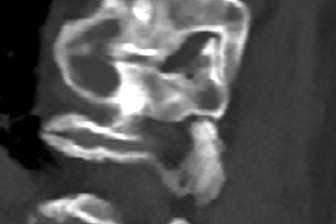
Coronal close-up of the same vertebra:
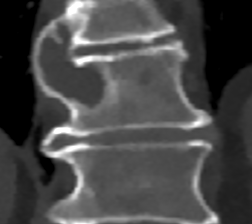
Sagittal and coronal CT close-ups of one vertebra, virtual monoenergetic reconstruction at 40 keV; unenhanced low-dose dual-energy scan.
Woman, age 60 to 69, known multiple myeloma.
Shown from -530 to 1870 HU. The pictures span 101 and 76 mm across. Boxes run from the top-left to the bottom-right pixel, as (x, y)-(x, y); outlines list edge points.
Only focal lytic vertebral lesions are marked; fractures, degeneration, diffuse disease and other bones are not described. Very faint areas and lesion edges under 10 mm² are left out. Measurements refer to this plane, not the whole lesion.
The pictures show the thoracic and lumbar spine.
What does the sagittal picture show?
Focal lytic lesion, 24 x 14 mm, at (69, 19)-(117, 96).
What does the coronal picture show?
27 x 15 mm focal lytic lesion, outline (58, 24) (68, 31) (68, 49) (64, 60) (77, 68) (90, 64) (95, 66) (105, 82) (103, 97) (93, 108) (46, 84) (45, 72) (40, 64) (43, 52) (41, 46) (46, 38) (52, 38) (57, 43) (63, 41).
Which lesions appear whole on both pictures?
The lesion at (69, 19)-(117, 96) (sagittal) is the one at (40, 24)-(105, 108) (coronal): 14 mm front to back, 20 mm side to side, 25 mm tall.